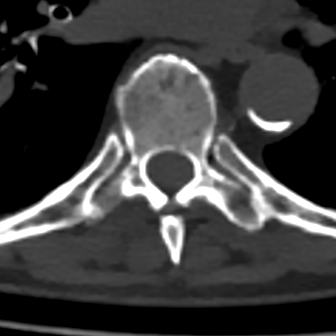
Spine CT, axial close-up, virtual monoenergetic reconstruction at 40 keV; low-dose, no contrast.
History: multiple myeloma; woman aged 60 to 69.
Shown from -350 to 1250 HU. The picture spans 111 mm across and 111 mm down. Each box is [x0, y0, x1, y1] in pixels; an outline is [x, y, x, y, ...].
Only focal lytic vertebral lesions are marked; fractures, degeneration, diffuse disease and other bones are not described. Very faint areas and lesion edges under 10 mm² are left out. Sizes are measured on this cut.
The slice lies in the thoracic spine.
The slice cuts parts of T7 and T8.
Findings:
6 x 3 mm focal osteolytic lesion, at [160, 77, 173, 90].
In all, one focal osteolytic lesion on this image.